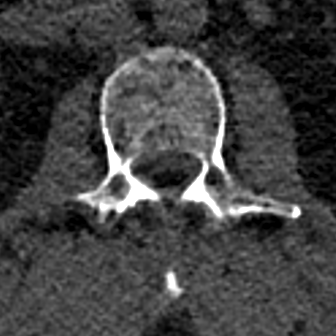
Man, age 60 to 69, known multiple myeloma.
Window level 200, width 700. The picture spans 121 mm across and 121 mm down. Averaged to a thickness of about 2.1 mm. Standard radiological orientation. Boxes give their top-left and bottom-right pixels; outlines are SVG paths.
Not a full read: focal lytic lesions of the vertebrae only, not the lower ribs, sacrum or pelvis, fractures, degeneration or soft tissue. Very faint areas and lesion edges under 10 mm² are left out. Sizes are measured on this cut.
Transverse CT image centered on the spine, conventional reconstruction; low-dose, no contrast.
Region: lumbar spine.
The slice cuts parts of L1 and L2.
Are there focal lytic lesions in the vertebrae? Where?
Lytic lesion, 0.8 x 0.4 cm, at x1=173 y1=59 x2=192 y2=73.
In all, one lytic lesion on this image.